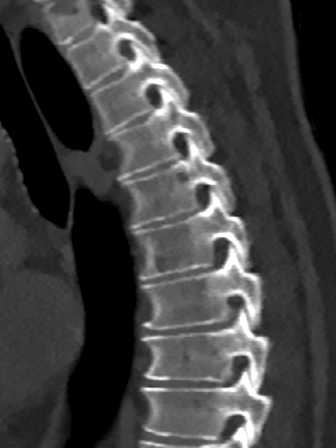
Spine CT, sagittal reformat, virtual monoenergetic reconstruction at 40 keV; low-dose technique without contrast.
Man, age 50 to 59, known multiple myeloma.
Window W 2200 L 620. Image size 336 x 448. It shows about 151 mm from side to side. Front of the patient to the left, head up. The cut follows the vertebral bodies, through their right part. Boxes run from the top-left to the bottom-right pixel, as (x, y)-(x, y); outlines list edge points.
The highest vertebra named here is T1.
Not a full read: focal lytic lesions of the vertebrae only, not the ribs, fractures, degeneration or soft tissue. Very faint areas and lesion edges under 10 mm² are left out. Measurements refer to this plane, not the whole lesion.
Vertebrae in view: T1 to T10.
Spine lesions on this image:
- Partly shown focal lytic lesion, at (49, 0)-(76, 13).
- 5 mm focal lytic lesion, at (177, 173)-(187, 182).
- 7 mm focal lytic lesion, at (156, 256)-(167, 271).
- 4 mm focal lytic lesion, at (182, 352)-(189, 360).